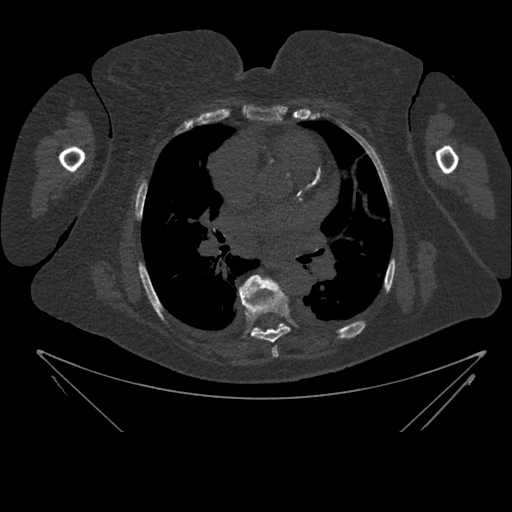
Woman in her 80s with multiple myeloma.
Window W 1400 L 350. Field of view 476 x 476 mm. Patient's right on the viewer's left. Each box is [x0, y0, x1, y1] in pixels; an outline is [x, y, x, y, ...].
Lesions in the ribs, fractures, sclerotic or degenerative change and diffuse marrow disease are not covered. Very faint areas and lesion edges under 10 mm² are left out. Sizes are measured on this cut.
Transverse CT image of the body, conventional image; non-contrast, dual-layer spectral CT.
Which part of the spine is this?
Thoracic spine.
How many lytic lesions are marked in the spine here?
No focal lytic lesion is marked on this image.